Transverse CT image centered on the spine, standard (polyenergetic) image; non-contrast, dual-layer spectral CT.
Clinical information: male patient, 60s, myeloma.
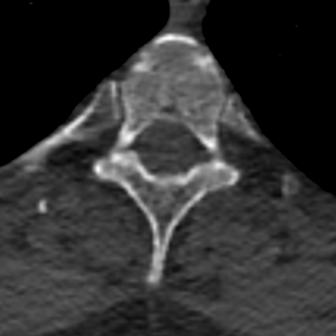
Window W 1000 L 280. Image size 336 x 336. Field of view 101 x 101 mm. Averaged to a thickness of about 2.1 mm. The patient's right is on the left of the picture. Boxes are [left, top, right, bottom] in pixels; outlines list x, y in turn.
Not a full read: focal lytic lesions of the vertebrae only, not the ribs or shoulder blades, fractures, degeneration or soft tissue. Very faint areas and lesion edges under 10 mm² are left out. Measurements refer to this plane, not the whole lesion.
Region: thoracic spine.
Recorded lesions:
No lytic lesion is recorded on this cut.